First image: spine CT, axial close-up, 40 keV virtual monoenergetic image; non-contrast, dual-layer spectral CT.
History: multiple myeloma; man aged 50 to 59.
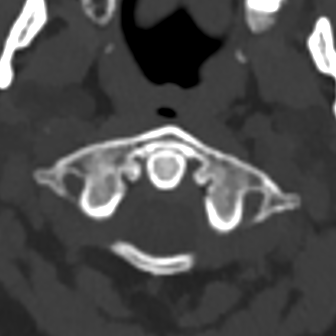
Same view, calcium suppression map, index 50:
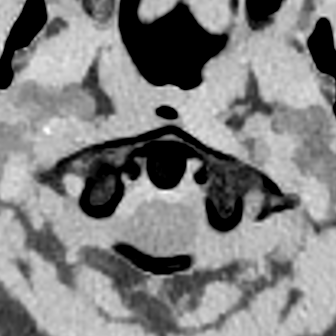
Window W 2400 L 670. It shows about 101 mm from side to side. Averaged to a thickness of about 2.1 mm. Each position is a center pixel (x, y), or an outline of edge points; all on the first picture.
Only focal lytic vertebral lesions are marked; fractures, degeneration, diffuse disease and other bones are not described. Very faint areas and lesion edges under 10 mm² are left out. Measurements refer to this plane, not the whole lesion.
Levels in the slice: C1 and C2.
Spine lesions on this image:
No focal lytic lesion is marked on this image.